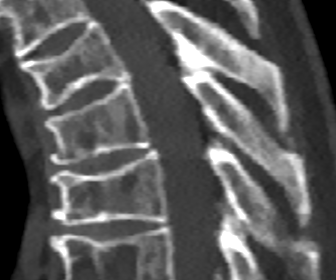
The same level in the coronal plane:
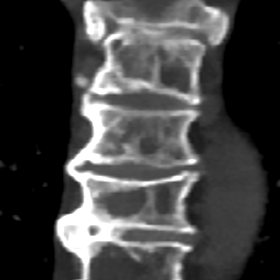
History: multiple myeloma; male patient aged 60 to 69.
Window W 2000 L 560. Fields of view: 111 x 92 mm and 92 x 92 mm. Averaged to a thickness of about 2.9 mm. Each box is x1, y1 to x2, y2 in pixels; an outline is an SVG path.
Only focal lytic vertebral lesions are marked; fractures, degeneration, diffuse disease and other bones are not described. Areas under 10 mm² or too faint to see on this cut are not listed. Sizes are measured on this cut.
Sagittal and coronal CT close-ups of one vertebra, virtual monoenergetic reconstruction at 40 keV; unenhanced low-dose dual-energy scan.
Thoracic spine.
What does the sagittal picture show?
Focal lytic lesion, 0.8 x 0.5 cm, at x1=33 y1=2 x2=50 y2=25.
Focal lytic lesion, 1.4 x 0.8 cm, outline M73 56L79 58L82 74L68 81L61 91L53 92L45 82L48 73L51 72L58 77L62 73L60 68L66 65Z.
Focal lytic lesion, 0.7 x 0.5 cm, at x1=78 y1=131 x2=94 y2=149.
Focal lytic lesion, 0.7 x 0.4 cm, at x1=127 y1=120 x2=138 y2=140.
Focal lytic lesion, 1.2 x 0.9 cm, seen as 2 separate areas, of which the first was measured, outline M91 181L97 182L100 188L97 195L102 207L98 210L93 209L87 197L81 202H76L72 196V190L75 193L82 192Z and x1=121 y1=174 x2=136 y2=193.
Focal lytic lesion, partly visible, at x1=72 y1=245 x2=136 y2=279.
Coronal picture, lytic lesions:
Focal lytic lesion, 1.7 x 0.9 cm, at x1=158 y1=49 x2=189 y2=92.
Focal lytic lesion, 1.0 x 0.5 cm, seen as 2 separate areas, of which the first was measured, outline M134 118H139L144 123V128L132 139L120 143L125 134V128Z and x1=140 y1=138 x2=159 y2=153.
Focal lytic lesion, 1.6 x 0.9 cm, seen as 2 separate areas, of which the first was measured, x1=99 y1=188 x2=145 y2=216 and x1=155 y1=185 x2=174 y2=213.
Focal lytic lesion, partly visible, at x1=90 y1=245 x2=170 y2=279.
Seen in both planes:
The lesion at x1=45 y1=56 x2=82 y2=93 (sagittal) is the one at x1=158 y1=49 x2=189 y2=92 (coronal): 12 mm front to back, 10 mm side to side, 14 mm tall.